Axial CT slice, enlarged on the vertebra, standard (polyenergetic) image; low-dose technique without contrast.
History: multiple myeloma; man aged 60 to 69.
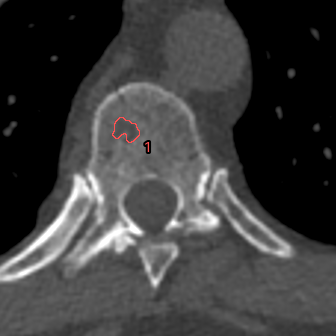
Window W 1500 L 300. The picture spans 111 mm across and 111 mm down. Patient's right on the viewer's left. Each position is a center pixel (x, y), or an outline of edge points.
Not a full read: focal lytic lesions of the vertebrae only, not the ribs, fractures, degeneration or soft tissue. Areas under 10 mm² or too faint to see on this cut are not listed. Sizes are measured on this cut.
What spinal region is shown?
Region: thoracic spine.
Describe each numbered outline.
1. 8 x 7 mm osteolytic lesion, at center (125, 129).